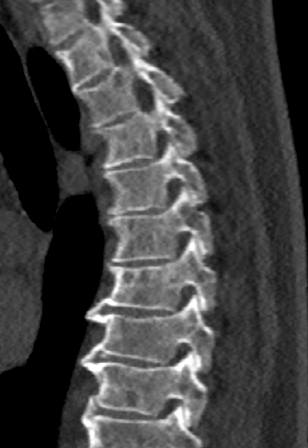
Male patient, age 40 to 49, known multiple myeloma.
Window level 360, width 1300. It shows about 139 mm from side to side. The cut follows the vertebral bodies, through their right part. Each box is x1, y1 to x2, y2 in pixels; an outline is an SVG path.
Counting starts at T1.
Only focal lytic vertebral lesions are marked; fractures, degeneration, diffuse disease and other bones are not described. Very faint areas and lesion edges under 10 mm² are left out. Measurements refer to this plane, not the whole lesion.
Sagittal CT reformat of the spine, conventional image; non-contrast, dual-layer spectral CT.
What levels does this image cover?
The image shows T1 to T10.
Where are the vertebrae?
T1: x1=40 y1=0 x2=124 y2=44; T2: x1=56 y1=9 x2=150 y2=90; T3: x1=78 y1=47 x2=182 y2=125; T4: x1=98 y1=96 x2=196 y2=167; T5: x1=105 y1=143 x2=206 y2=212; T6: x1=110 y1=187 x2=213 y2=262; T7: x1=94 y1=238 x2=215 y2=310; T8: x1=84 y1=295 x2=213 y2=370; T9: x1=82 y1=352 x2=206 y2=426; T10: x1=82 y1=406 x2=202 y2=447
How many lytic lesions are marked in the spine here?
Four focal lytic lesions.
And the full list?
Focal lytic lesion, 7 x 5 mm, at x1=114 y1=71 x2=124 y2=86.
Focal lytic lesion, 8 x 4 mm, at x1=136 y1=239 x2=151 y2=248.
Focal lytic lesion, 7 x 4 mm, at x1=127 y1=391 x2=135 y2=404.
Focal lytic lesion, 5 x 3 mm, at x1=136 y1=435 x2=144 y2=444.